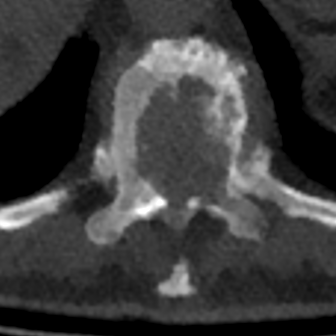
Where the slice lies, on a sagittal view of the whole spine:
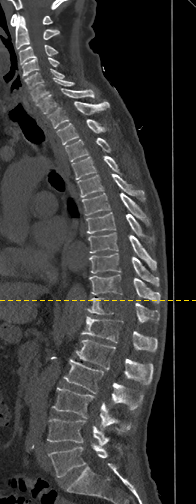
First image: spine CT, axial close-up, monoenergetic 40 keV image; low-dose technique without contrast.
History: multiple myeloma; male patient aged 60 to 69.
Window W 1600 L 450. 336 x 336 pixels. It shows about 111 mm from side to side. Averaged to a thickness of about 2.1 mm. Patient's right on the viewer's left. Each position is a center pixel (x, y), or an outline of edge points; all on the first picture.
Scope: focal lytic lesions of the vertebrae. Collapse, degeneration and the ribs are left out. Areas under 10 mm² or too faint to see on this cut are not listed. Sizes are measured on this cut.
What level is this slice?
Levels in the slice: T10 and T11.
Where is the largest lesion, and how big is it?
- 32 x 28 mm lytic lesion, outline (186, 76) (192, 81) (200, 78) (213, 93) (205, 92) (192, 100) (201, 106) (196, 114) (202, 121) (205, 138) (229, 149) (221, 163) (209, 151) (162, 153) (149, 151) (145, 143) (140, 145) (142, 153) (138, 153) (135, 144) (138, 118) (150, 97) (165, 85) (167, 94) (177, 102) (179, 81).